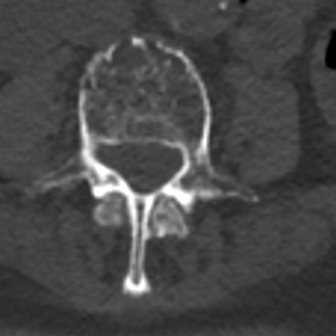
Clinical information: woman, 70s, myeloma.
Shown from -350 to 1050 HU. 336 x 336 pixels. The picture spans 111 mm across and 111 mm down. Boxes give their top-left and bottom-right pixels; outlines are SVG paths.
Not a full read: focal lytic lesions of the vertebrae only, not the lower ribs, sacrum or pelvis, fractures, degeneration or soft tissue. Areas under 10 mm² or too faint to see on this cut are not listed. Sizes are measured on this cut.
Axial CT slice, enlarged on the vertebra, conventional image; unenhanced low-dose dual-energy scan.
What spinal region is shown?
Region: lumbar spine.
The vertebra's cross-section is at x1=27 y1=39 x2=255 y2=295.
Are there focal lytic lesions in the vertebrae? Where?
- Lytic lesion, 35 mm, seen as 5 separate areas, of which the first was measured, outline M150 43L163 53L177 58L184 65L185 75L191 85L188 93L199 98L203 112L199 138H187L186 132L178 123L177 102L171 100L165 77L171 61L169 59L160 61L151 55L148 49Z, outline M124 40L143 51L146 63L129 72L132 80L130 85L113 83L111 87L114 92L108 97L106 90L97 86V76L103 74L110 80L123 76L122 68L110 67L109 64L115 49Z, x1=127 y1=123 x2=161 y2=135, x1=88 y1=110 x2=104 y2=132 and x1=142 y1=80 x2=158 y2=91.